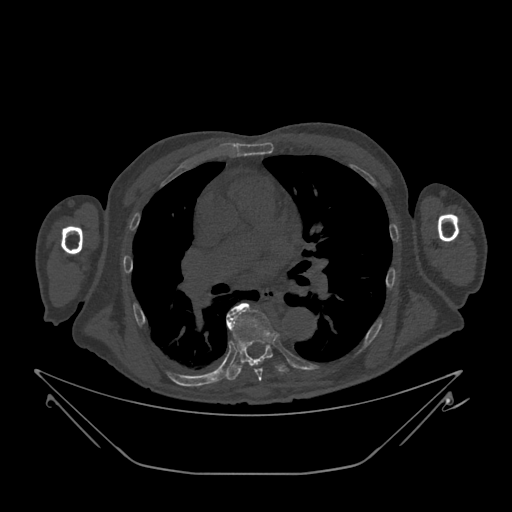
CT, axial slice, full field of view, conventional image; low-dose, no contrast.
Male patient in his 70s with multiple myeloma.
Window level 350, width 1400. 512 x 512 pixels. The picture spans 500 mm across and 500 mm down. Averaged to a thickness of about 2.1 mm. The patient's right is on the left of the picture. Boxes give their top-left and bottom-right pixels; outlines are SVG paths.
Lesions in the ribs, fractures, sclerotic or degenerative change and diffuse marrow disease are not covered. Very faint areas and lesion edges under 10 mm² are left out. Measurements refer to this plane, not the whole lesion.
Region: thoracic spine.
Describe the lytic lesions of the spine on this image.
No lytic lesion is recorded on this cut.